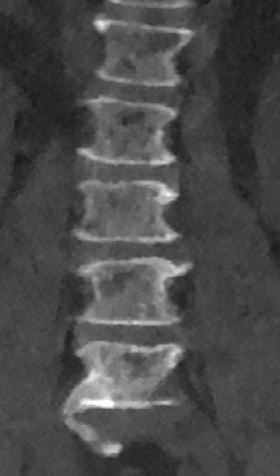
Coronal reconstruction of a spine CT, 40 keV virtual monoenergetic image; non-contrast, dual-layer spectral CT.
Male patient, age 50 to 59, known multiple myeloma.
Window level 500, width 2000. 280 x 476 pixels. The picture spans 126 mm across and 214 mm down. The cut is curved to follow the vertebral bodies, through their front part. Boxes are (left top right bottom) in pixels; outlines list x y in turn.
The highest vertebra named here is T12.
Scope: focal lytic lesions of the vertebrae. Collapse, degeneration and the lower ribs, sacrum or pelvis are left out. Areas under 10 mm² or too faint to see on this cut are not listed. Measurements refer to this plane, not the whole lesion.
The image shows T12 to L5.
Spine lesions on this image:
[{"label": "osteolytic lesion", "size": "7 by 3 mm", "location": "(123 59 135 70)"},
{"label": "osteolytic lesion", "size": "21 by 10 mm", "location": "(136 32 178 56)"},
{"label": "osteolytic lesion", "size": "14 by 8 mm", "location": "(116 109 144 128)"},
{"label": "osteolytic lesion", "size": "6 by 4 mm", "location": "(108 195 117 208)"},
{"label": "osteolytic lesion", "size": "18 by 10 mm", "location": "(99 271 136 295)"},
{"label": "osteolytic lesion", "size": "14 by 11 mm", "location": "outline (123 353 147 357 148 359 145 362 147 369 140 372 137 377 130 376 134 368 129 361 119 359)"}]